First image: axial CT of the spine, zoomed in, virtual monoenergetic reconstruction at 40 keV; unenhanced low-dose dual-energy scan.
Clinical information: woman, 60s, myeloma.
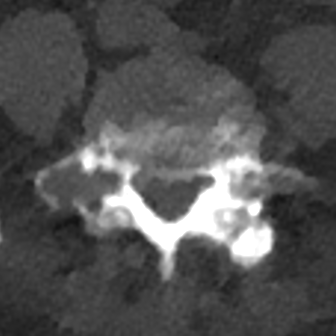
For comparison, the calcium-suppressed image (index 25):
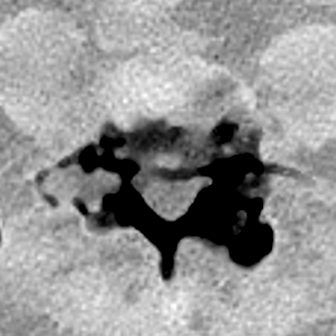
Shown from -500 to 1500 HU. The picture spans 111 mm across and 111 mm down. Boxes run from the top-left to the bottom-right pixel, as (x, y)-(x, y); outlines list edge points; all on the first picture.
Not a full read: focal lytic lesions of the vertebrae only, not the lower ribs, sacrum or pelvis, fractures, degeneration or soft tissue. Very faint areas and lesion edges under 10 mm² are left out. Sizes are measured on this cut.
Region: lumbar spine.
Recorded lesions:
Lytic lesion, 9 x 5 mm, at (156, 153)-(181, 167).
In all, one lytic lesion on this image.